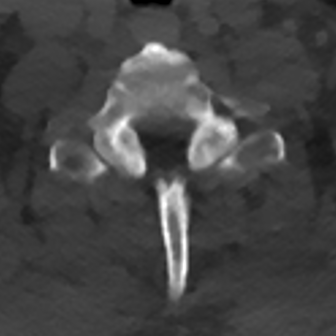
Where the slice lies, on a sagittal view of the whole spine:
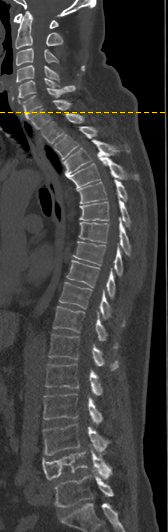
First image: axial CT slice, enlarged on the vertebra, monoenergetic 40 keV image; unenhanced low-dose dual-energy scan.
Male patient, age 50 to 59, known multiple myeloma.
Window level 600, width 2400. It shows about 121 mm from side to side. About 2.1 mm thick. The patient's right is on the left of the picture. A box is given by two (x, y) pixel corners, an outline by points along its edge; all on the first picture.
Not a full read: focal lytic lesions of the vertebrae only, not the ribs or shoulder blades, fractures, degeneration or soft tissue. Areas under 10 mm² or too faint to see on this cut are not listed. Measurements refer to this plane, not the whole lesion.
The slice cuts parts of C6, C7 and T1.
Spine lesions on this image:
[{"label": "osteolytic lesion", "size": "8 x 4 mm", "location": "(187, 86)-(207, 101)"}]